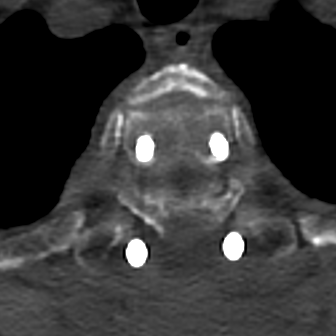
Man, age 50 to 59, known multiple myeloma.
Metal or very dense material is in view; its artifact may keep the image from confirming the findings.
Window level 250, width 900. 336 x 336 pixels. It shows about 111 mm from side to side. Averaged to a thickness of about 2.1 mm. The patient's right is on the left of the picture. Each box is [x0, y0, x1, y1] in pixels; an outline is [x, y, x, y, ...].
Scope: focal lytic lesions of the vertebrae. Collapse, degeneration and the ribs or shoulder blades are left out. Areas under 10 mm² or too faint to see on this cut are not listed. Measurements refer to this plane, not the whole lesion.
Spine CT, axial close-up, standard (polyenergetic) image; unenhanced low-dose dual-energy scan.
Region: thoracic spine.
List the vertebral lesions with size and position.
No lytic lesion is recorded on this cut.